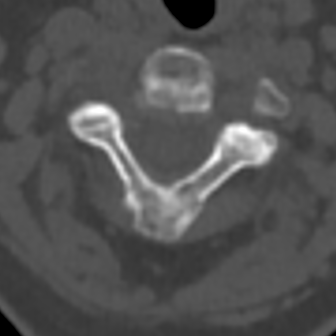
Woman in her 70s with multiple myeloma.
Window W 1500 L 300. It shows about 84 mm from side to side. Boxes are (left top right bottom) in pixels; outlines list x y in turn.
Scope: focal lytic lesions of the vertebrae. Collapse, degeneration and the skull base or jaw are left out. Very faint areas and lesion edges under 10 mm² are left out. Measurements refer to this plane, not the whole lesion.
Axial CT slice, enlarged on the vertebra, conventional image; non-contrast, dual-layer spectral CT.
The slice cuts parts of C2 and C3.
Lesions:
No focal lytic lesion is marked on this image.